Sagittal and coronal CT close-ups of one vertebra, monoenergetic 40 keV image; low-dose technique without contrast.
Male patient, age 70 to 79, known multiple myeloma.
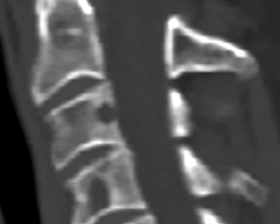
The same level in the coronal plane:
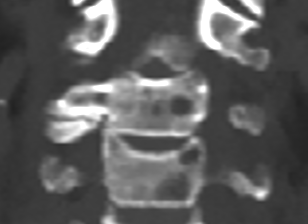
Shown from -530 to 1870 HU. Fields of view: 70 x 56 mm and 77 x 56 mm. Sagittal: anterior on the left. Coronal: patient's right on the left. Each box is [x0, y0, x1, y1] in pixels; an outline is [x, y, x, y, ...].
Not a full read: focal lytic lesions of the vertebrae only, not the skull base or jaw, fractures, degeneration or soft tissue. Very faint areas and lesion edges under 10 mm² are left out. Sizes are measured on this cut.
Region: cervical spine.
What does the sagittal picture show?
- Focal osteolytic lesion, 5 by 4 mm, at [98, 104, 117, 121].
- Focal osteolytic lesion, 10 by 5 mm, at [87, 178, 108, 215].
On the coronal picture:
Focal osteolytic lesion, 5 by 4 mm, at [171, 96, 189, 113].
Focal osteolytic lesion, 8 by 6 mm, at [159, 175, 189, 200].
Focal osteolytic lesion, 5 by 3 mm, at [181, 148, 200, 164].
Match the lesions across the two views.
Sagittal [98, 104, 117, 121] matches coronal [171, 96, 189, 113]; AP 5 mm, transverse 5 mm, craniocaudal 4 mm.
The lesion at [87, 178, 108, 215] (sagittal) is the one at [159, 175, 189, 200] (coronal): 5 mm front to back, 8 mm side to side, 9 mm tall.